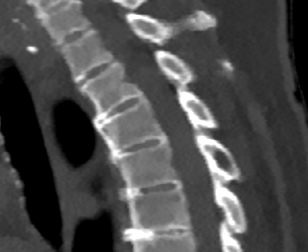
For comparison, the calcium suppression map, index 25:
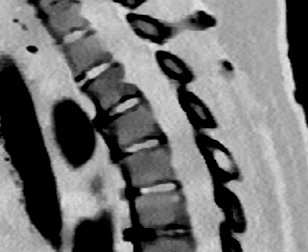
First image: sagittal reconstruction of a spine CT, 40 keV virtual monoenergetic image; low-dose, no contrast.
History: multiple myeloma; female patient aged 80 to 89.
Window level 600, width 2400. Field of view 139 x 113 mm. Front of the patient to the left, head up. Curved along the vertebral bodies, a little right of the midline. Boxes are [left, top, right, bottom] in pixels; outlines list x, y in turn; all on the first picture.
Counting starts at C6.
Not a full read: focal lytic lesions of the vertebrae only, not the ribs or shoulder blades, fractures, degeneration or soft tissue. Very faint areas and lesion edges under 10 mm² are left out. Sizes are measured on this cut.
Levels shown: C6 to T6.
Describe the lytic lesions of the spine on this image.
Lytic lesion, 9 x 5 mm, at [216, 151, 229, 168].
Summary: one lytic lesion.